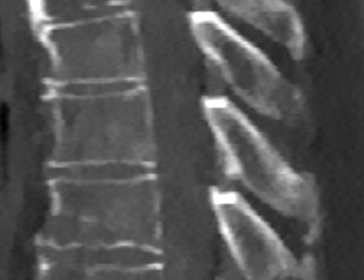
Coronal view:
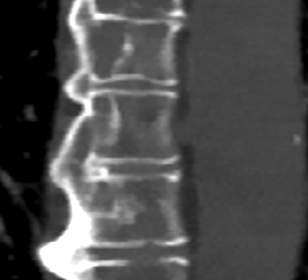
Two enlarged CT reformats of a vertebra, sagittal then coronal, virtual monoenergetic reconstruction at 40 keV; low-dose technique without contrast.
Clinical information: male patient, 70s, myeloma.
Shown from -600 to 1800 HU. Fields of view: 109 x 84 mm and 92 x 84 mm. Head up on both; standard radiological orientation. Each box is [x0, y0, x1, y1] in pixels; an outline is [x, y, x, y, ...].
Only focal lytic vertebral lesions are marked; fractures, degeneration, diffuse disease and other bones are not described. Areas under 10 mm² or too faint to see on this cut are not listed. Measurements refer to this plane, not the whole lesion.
The pictures show the thoracic spine.
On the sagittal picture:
Partly shown lytic lesion, at [46, 0, 105, 9].
6 x 3 mm lytic lesion, at [275, 18, 286, 36].
8 x 5 mm lytic lesion, at [121, 25, 136, 52].
8 x 6 mm lytic lesion, at [62, 100, 80, 126].
16 x 8 mm lytic lesion, outline [67, 184, 73, 184, 86, 192, 84, 197, 87, 203, 77, 214, 77, 232, 64, 232, 59, 235, 56, 230, 59, 217, 70, 217, 72, 214, 64, 201, 68, 192].
Partly shown lytic lesion, at [52, 270, 84, 279].
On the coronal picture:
- Partly shown lytic lesion, at [98, 0, 169, 8].
- 18 x 11 mm lytic lesion, at [89, 22, 125, 77].
- 12 x 4 mm lytic lesion, at [76, 125, 91, 163].
- 10 x 6 mm lytic lesion, at [115, 124, 136, 155].
- 8 x 7 mm lytic lesion, at [137, 98, 159, 124].
- 16 x 10 mm lytic lesion, at [132, 180, 164, 229].
- Partly shown lytic lesion, at [95, 265, 168, 279].
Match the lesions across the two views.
Sagittal [62, 100, 80, 126] matches coronal [137, 98, 159, 124]; AP 6 mm, transverse 7 mm, craniocaudal 8 mm.
The lesion at [56, 184, 87, 235] (sagittal) is the one at [132, 180, 164, 229] (coronal): 9 mm front to back, 10 mm side to side, 15 mm tall.